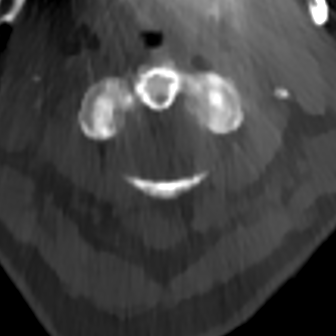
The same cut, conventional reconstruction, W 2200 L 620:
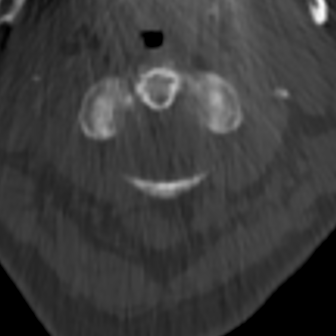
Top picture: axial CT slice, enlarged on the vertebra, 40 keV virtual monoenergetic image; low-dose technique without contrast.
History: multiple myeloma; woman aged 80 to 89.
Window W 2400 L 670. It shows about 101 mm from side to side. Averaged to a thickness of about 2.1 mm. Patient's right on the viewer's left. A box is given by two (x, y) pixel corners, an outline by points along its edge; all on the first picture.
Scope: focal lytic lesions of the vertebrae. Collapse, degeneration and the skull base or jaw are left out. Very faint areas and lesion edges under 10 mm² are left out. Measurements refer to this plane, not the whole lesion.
The slice cuts parts of C1 and C2.
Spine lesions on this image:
No lytic lesion was outlined on this cut.